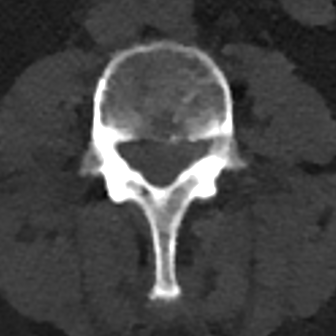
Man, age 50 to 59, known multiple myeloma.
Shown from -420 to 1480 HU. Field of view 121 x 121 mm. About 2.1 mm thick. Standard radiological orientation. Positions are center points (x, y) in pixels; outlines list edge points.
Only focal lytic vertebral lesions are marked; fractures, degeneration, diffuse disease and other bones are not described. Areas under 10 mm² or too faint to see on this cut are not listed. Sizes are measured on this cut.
Axial CT of the spine, zoomed in, monoenergetic 40 keV image; low-dose, no contrast.
Lumbar spine.
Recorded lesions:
Osteolytic lesion, 11 x 10 mm, outline (166, 109) (171, 112) (172, 121) (179, 123) (180, 128) (168, 138) (163, 138) (154, 135) (151, 118) (158, 116).